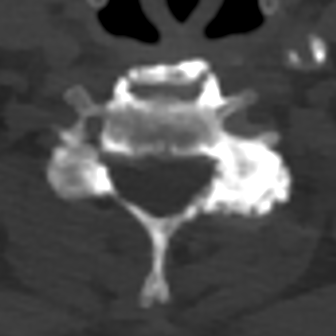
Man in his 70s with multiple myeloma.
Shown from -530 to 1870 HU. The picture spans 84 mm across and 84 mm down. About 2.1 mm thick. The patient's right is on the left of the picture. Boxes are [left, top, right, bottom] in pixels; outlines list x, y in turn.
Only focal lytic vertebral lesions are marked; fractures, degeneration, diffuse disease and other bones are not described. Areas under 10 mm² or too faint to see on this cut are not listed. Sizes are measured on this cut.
Axial CT slice, enlarged on the vertebra, 40 keV virtual monoenergetic image; low-dose, no contrast.
The slice lies in the cervical spine.
Levels in the slice: C4, C5 and C6.
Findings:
15 by 5 mm focal lytic lesion, at [137, 124, 195, 143].
In all, one focal lytic lesion on this image.